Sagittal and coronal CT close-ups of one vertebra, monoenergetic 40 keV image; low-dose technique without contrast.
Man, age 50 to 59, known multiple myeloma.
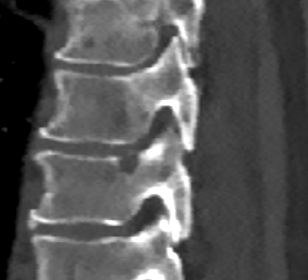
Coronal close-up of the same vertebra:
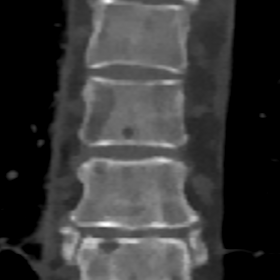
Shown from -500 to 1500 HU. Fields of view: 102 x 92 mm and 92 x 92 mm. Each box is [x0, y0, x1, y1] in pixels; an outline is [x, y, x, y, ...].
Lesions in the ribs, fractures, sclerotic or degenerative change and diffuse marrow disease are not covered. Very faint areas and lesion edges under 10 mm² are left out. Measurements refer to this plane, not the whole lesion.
Thoracic spine.
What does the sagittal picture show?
15 x 9 mm lytic lesion, outline [115, 88, 121, 90, 116, 98, 124, 103, 124, 116, 127, 121, 127, 126, 120, 134, 114, 131, 116, 126, 111, 118, 113, 112, 96, 104, 96, 98, 99, 95]. Lytic lesion, 7 x 5 mm, at [120, 155, 136, 174].
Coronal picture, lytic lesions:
18 x 7 mm lytic lesion, outline [101, 89, 111, 89, 115, 103, 100, 128, 100, 134, 92, 140, 87, 138, 86, 131, 89, 127, 89, 116, 95, 109, 95, 103, 101, 99, 98, 93]. Lytic lesion, 4 x 4 mm, at [122, 127, 133, 138]. Lytic lesion, 7 x 4 mm, at [98, 240, 118, 252].
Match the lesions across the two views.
The lesion at [96, 88, 127, 134] (sagittal) is the one at [86, 89, 115, 140] (coronal): 10 mm front to back, 10 mm side to side, 17 mm tall.